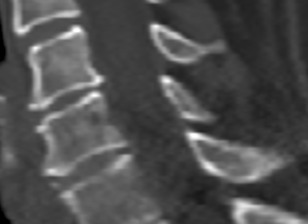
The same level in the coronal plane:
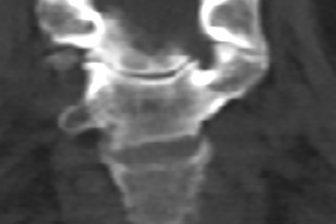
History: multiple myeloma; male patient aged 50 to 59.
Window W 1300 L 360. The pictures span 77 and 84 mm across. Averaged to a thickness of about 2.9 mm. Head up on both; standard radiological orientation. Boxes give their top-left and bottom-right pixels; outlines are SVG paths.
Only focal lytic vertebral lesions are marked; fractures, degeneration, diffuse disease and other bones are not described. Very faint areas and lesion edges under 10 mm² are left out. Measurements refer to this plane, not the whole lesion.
Sagittal and coronal CT close-ups of one vertebra, standard (polyenergetic) image; low-dose, no contrast.
Region: cervical and thoracic spine.
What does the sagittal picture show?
- Lytic lesion, 4 x 3 mm, at x1=85 y1=112 x2=102 y2=125.
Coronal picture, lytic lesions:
Lytic lesion, 4 x 3 mm, at x1=141 y1=100 x2=158 y2=112.
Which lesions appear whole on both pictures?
The lesion at x1=85 y1=112 x2=102 y2=125 (sagittal) is the one at x1=141 y1=100 x2=158 y2=112 (coronal): 4 mm front to back, 4 mm side to side, 3 mm tall.